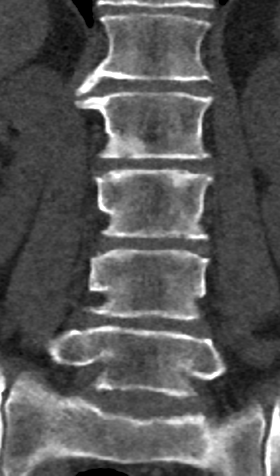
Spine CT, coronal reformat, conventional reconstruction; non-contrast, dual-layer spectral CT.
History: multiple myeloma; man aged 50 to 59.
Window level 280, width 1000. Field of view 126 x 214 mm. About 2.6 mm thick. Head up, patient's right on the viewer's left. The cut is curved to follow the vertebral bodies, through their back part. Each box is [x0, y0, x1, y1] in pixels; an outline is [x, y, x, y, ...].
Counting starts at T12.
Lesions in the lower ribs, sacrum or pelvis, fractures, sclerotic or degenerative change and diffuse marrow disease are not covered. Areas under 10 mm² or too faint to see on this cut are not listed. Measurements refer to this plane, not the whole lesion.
The image shows T12 to L5.
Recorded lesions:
| Finding | Size | Location |
|---|---|---|
| focal lytic lesion | 17 x 11 mm, about 70 HU inside | [107, 346, 130, 379] |